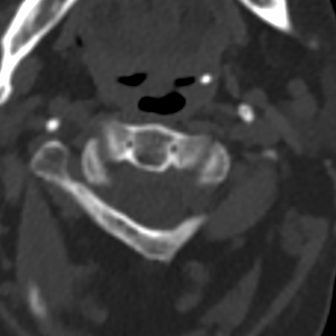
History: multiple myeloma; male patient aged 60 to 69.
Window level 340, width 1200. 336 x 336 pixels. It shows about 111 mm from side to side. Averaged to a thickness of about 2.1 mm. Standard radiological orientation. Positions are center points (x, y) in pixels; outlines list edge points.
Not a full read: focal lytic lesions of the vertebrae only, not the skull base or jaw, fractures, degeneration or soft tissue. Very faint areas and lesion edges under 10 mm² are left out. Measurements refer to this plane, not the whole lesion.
Transverse CT image centered on the spine, monoenergetic 80 keV image; non-contrast, dual-layer spectral CT.
Levels in the slice: C1 and C2.
Recorded lesions:
No lytic lesion was outlined on this cut.